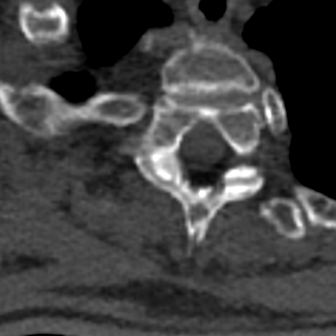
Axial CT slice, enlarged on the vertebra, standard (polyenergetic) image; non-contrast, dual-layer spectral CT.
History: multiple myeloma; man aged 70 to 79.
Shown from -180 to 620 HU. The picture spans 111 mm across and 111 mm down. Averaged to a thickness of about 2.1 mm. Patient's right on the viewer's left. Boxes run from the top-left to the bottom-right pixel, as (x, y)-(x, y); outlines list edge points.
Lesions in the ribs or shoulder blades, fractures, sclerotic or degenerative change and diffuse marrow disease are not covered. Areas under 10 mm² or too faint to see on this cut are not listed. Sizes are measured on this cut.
Region: thoracic spine.
Levels in the slice: T1, T2 and T3.
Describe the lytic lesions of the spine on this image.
No lytic lesion is recorded on this cut.